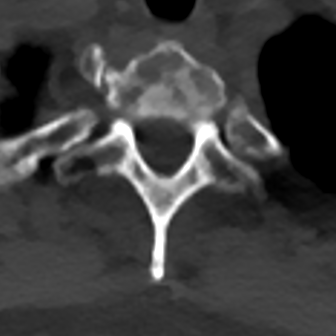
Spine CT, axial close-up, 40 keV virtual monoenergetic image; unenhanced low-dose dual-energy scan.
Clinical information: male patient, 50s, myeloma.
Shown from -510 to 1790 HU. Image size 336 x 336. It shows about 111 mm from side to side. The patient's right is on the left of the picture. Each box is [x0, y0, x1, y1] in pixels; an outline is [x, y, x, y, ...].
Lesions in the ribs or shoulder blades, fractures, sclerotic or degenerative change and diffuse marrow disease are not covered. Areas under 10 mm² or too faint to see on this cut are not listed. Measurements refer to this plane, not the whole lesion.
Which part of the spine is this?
The slice lies in the thoracic spine.
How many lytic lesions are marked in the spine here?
Three focal lytic lesions.
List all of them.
- Focal lytic lesion, 9 x 5 mm, at [120, 87, 140, 108].
- Focal lytic lesion, 16 x 7 mm, seen as 2 separate areas, of which the first was measured, [138, 53, 182, 82] and [190, 69, 217, 100].
- Focal lytic lesion, 6 x 4 mm, at [172, 87, 186, 103].